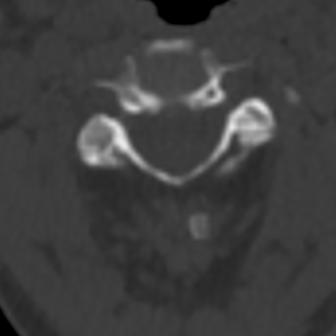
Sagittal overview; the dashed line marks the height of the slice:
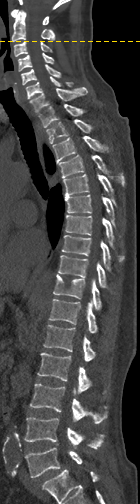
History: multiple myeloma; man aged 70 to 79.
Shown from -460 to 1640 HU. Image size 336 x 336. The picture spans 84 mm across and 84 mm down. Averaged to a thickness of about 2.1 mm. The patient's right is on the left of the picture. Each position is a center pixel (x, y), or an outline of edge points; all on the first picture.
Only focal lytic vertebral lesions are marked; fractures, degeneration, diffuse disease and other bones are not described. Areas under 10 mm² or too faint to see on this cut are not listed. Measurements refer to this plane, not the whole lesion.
First image: spine CT, axial close-up, conventional image; unenhanced low-dose dual-energy scan.
Levels in the slice: C2 and C3.
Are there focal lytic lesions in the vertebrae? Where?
No focal lytic lesion is marked on this image.